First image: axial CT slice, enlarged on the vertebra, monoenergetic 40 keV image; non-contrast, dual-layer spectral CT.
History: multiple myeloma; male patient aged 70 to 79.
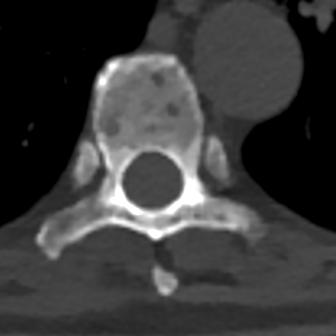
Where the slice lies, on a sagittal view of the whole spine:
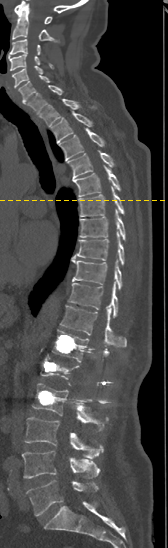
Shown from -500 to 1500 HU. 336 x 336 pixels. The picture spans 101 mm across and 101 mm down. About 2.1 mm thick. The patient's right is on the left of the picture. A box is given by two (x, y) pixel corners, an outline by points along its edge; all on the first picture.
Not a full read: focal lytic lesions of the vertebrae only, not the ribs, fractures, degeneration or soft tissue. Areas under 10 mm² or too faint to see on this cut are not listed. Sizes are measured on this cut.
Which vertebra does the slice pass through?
Levels in the slice: T5 and T6.
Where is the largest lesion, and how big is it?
Osteolytic lesion, 0.8 x 0.5 cm, at (99, 111)-(118, 135).
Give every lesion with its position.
- Osteolytic lesion, 0.8 x 0.5 cm, at (99, 111)-(118, 135).
- Osteolytic lesion, 0.5 x 0.3 cm, at (152, 72)-(163, 86).
- Osteolytic lesion, 0.5 x 0.4 cm, at (163, 102)-(180, 115).